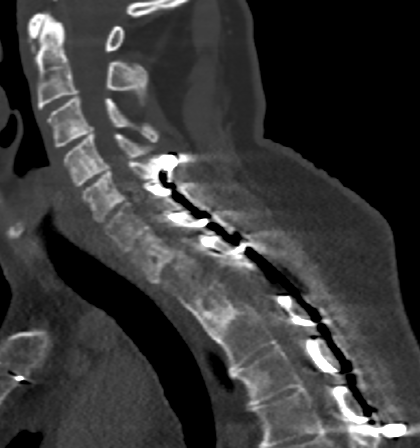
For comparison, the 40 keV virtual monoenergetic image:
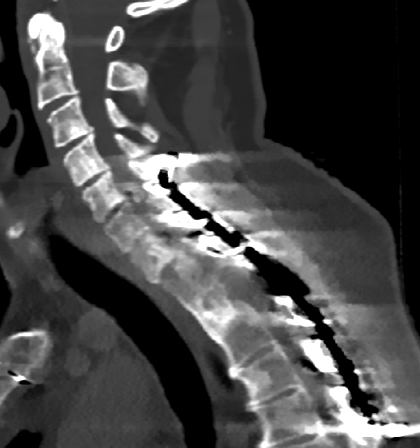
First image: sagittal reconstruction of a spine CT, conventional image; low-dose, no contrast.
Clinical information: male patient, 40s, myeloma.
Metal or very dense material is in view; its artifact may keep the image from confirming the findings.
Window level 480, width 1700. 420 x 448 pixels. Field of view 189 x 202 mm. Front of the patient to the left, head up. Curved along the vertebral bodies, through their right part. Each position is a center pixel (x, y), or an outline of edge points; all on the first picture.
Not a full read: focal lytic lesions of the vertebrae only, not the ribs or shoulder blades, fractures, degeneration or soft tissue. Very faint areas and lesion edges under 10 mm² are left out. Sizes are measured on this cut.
Vertebrae in view: C1 to T6.
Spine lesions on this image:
- 5 mm focal lytic lesion, at center (48, 75).